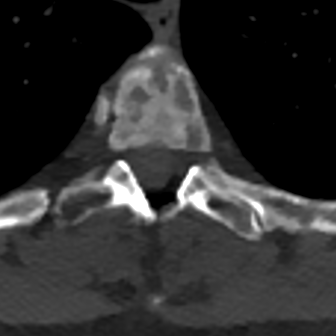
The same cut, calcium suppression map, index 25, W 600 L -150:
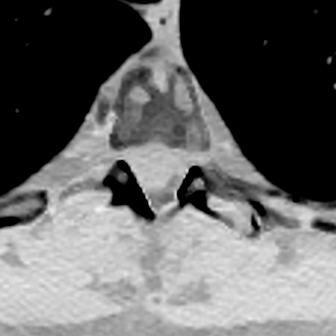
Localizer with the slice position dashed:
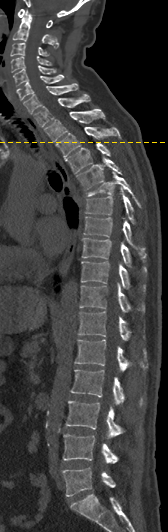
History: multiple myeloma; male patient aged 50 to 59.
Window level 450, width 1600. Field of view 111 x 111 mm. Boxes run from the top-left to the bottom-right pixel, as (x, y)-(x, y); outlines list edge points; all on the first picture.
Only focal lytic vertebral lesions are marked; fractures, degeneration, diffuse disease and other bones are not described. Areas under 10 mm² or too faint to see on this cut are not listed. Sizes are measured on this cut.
First image: transverse CT image centered on the spine, monoenergetic 40 keV image; low-dose technique without contrast.
The slice cuts parts of T3 and T4.
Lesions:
7 x 5 mm osteolytic lesion, at (130, 87)-(150, 103).
8 x 4 mm osteolytic lesion, at (152, 70)-(168, 91).
10 x 5 mm osteolytic lesion, outline (178, 81) (181, 81) (188, 90) (191, 99) (190, 109) (184, 109) (176, 101) (175, 84).
8 x 4 mm osteolytic lesion, at (187, 125)-(200, 147).